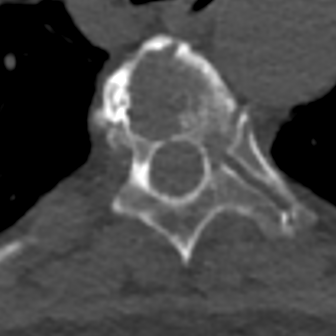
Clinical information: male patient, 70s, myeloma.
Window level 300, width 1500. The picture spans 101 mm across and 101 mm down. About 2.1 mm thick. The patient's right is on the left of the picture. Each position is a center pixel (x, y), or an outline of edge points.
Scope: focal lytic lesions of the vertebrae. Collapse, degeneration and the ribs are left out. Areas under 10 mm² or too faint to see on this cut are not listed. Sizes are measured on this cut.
Spine CT, axial close-up, conventional reconstruction; unenhanced low-dose dual-energy scan.
The slice lies in the thoracic spine.
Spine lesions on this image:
[{"label": "focal osteolytic lesion", "size": "25 x 17 mm", "location": "outline (146, 56) (157, 57) (170, 69) (180, 69) (187, 74) (187, 106) (177, 118) (177, 129) (154, 139) (143, 136) (129, 117) (130, 110) (136, 106) (136, 71) (140, 60)", "density": "about 40 HU inside"},
{"label": "focal osteolytic lesion", "size": "9 x 6 mm", "location": "center (213, 146)", "density": "about 60 HU inside"}]